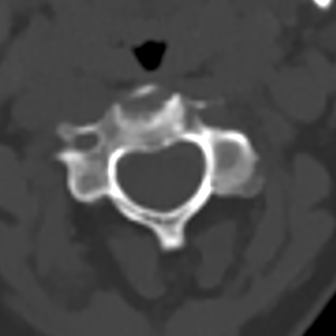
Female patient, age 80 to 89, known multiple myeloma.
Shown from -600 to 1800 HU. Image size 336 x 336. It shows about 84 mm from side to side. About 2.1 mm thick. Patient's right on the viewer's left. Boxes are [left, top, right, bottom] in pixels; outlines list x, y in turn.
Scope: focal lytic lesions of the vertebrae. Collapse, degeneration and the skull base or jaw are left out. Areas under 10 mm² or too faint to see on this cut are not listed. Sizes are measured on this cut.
Axial CT of the spine, zoomed in, monoenergetic 40 keV image; non-contrast, dual-layer spectral CT.
Cervical spine.
The vertebra's cross-section is at [57, 93, 257, 249].
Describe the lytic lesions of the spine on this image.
Osteolytic lesion, 5 mm, at [187, 105, 197, 126].